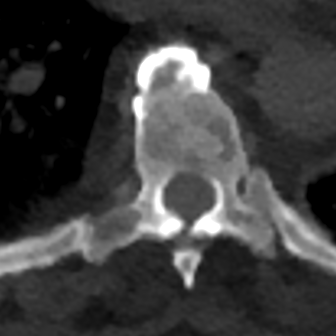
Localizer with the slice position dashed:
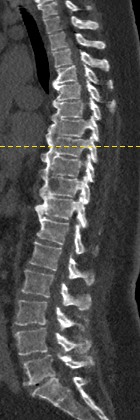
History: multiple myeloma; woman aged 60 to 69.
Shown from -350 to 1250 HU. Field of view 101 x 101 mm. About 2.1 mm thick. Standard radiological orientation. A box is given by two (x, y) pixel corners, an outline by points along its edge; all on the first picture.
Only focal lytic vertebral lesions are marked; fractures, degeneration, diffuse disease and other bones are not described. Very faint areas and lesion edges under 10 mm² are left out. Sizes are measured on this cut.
Top picture: spine CT, axial close-up, monoenergetic 40 keV image; unenhanced low-dose dual-energy scan.
The slice cuts parts of T7 and T8.
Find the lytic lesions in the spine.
Osteolytic lesion, 7 mm, at (152, 75)-(173, 89).
Osteolytic lesion, 14 mm, outline (218, 116) (228, 123) (229, 140) (235, 143) (235, 153) (231, 160) (224, 160) (218, 156) (223, 150) (223, 143) (218, 135) (207, 130) (207, 124).